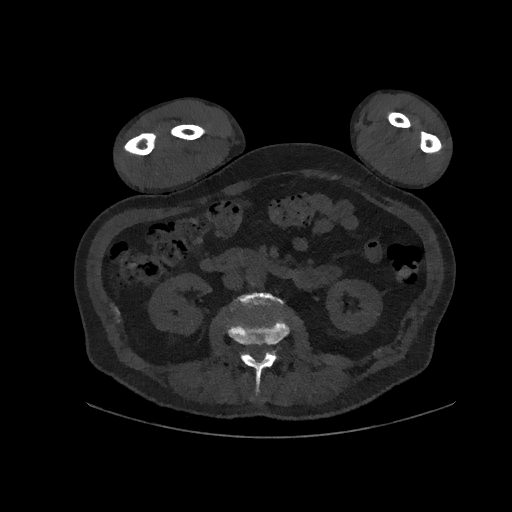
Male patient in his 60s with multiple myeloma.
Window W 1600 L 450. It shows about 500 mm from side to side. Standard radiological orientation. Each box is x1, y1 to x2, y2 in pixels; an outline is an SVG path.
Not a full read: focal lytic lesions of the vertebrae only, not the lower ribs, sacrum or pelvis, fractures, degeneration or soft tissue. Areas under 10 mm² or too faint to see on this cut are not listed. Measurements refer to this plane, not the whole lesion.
Axial CT slice of the trunk, monoenergetic 40 keV image; unenhanced low-dose dual-energy scan.
Lumbar spine.
The slice cuts parts of L2 and L3.
Findings:
No lytic lesion is recorded on this cut.